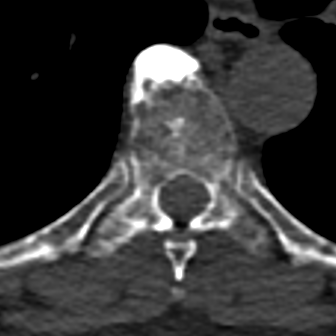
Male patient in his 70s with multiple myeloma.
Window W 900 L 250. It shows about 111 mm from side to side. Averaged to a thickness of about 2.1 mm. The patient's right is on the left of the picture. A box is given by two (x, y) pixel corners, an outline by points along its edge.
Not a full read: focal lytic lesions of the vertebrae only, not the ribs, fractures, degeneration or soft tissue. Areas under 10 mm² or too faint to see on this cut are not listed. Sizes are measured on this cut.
Spine CT, axial close-up, conventional image; unenhanced low-dose dual-energy scan.
Region: thoracic spine.
Levels in the slice: T6 and T7.
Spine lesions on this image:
9 mm lytic lesion, at (128, 131)-(151, 159). Lytic lesion, 6 mm, at (193, 92)-(207, 110).
Summary: two lytic lesions. Largest: 9 mm.